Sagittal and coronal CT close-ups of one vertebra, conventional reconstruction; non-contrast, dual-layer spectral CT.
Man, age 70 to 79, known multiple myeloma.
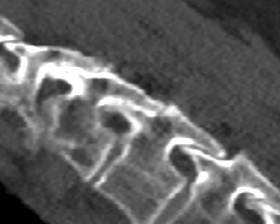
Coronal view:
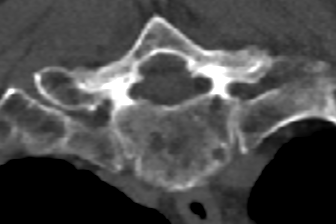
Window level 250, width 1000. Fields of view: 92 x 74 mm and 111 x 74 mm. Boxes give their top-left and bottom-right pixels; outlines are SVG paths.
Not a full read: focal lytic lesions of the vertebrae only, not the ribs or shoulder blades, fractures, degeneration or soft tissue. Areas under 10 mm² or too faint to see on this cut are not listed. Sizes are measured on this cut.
Region: cervical and thoracic spine.
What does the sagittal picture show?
- 16 x 10 mm focal osteolytic lesion, in 2 parts (size of the first), outline M74 99L79 100V107L76 111L79 125L94 140L92 143H88L84 138L78 139L69 134L60 133V115Z and x1=71 y1=148 x2=91 y2=165.
- 6 x 4 mm focal osteolytic lesion, at x1=135 y1=137 x2=150 y2=155.
- 5 x 4 mm focal osteolytic lesion, at x1=157 y1=121 x2=168 y2=132.
- Partly shown focal osteolytic lesion, at x1=175 y1=219 x2=209 y2=223.
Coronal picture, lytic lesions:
- 12 x 7 mm focal osteolytic lesion, at x1=149 y1=132 x2=185 y2=154.
- 14 x 6 mm focal osteolytic lesion, in 2 parts (size of the first), x1=206 y1=97 x2=226 y2=138 and x1=212 y1=147 x2=223 y2=160.